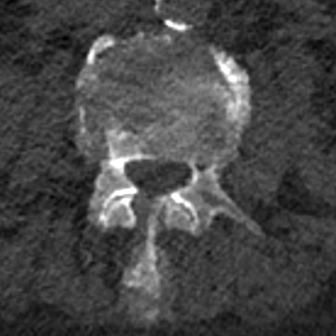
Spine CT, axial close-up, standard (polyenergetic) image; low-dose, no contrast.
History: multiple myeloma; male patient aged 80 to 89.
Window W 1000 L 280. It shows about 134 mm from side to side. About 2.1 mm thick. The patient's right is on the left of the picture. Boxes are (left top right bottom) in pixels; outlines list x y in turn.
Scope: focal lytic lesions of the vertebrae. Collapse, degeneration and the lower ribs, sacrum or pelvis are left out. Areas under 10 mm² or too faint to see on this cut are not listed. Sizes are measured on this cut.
Lumbar spine.
The vertebra's cross-section is at (88 52 260 268).
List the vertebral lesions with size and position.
No lytic lesion is recorded on this cut.